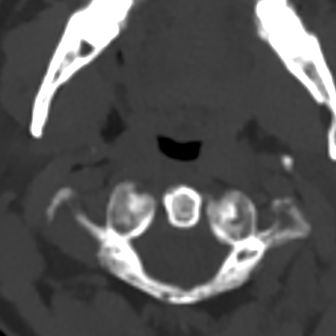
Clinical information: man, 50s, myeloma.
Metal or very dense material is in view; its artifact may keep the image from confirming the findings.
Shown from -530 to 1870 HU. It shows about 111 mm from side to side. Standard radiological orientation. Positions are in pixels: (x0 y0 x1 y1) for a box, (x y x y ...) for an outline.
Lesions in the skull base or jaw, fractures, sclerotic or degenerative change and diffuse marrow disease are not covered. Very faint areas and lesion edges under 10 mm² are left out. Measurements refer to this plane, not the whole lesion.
Spine CT, axial close-up, virtual monoenergetic reconstruction at 40 keV; unenhanced low-dose dual-energy scan.
Levels in the slice: C1 and C2.
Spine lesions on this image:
No focal lytic lesion is marked on this image.